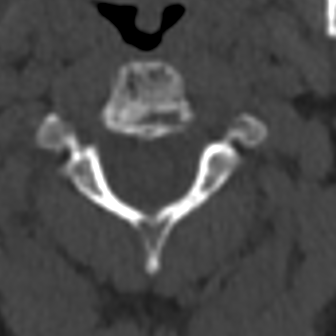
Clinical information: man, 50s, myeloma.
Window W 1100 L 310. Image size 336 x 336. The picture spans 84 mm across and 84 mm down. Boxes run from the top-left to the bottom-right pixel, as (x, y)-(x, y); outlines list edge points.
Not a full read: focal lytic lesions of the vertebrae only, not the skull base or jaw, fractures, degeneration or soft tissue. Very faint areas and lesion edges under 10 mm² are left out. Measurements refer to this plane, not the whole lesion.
Axial CT of the spine, zoomed in, standard (polyenergetic) image; low-dose, no contrast.
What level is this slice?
The slice passes through C2.
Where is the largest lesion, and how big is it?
Focal lytic lesion, 9 mm, at (142, 113)-(178, 124).
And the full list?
- Focal lytic lesion, 6 mm, at (126, 72)-(140, 96).
- Focal lytic lesion, 9 mm, at (142, 113)-(178, 124).